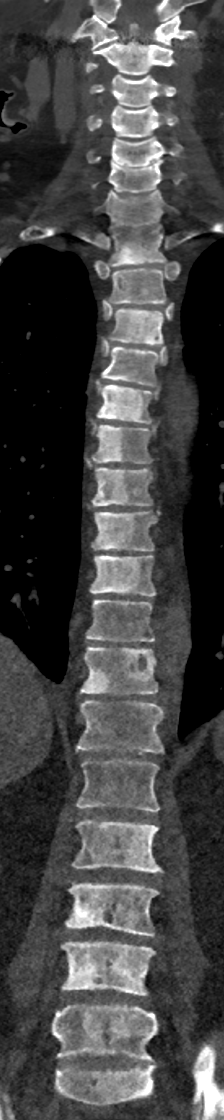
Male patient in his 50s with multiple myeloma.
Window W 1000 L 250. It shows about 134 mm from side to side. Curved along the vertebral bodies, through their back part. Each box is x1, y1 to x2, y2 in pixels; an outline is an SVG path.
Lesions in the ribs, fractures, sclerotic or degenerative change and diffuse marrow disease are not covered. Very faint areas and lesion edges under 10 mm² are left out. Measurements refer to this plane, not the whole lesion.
Spine CT, coronal reformat, conventional reconstruction; low-dose, no contrast.
Levels shown: C1 to L5.
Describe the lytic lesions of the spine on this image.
10 by 7 mm focal lytic lesion, at x1=117 y1=228 x2=128 y2=243.
10 by 6 mm focal lytic lesion, at x1=141 y1=229 x2=157 y2=239.
6 by 3 mm focal lytic lesion, at x1=117 y1=279 x2=121 y2=288.
5 by 3 mm focal lytic lesion, at x1=144 y1=631 x2=150 y2=636.
9 by 5 mm focal lytic lesion, at x1=139 y1=655 x2=146 y2=669.
7 by 5 mm focal lytic lesion, at x1=106 y1=912 x2=113 y2=922.
6 by 3 mm focal lytic lesion, at x1=102 y1=1033 x2=110 y2=1039.